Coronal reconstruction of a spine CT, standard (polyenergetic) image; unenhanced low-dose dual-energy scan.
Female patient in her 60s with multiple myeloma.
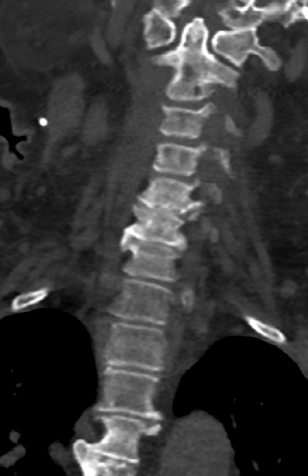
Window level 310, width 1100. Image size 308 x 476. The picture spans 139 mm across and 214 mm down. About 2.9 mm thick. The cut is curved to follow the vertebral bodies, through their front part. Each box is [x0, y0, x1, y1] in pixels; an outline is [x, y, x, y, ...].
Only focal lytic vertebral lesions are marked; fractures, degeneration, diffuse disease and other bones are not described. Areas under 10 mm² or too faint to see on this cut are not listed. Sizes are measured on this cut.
The image shows C1 to T5.
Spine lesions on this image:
0.8 x 0.6 cm osteolytic lesion, at [182, 66, 198, 79]. Osteolytic lesion, 0.7 x 0.5 cm, at [180, 152, 190, 165].
Summary: two osteolytic lesions.